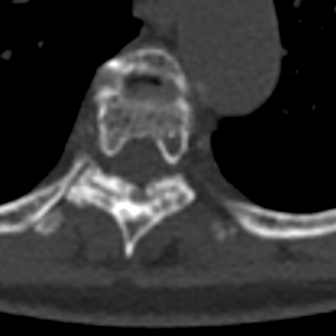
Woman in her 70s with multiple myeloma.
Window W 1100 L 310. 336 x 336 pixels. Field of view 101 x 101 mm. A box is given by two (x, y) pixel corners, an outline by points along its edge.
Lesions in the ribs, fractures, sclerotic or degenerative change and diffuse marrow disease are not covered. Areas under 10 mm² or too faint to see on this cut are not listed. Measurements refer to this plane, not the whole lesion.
Spine CT, axial close-up, virtual monoenergetic reconstruction at 80 keV; non-contrast, dual-layer spectral CT.
The slice lies in the thoracic spine.
Recorded lesions:
[{"label": "focal osteolytic lesion", "size": "5 x 5 mm", "location": "(165, 137)-(181, 153)"}]